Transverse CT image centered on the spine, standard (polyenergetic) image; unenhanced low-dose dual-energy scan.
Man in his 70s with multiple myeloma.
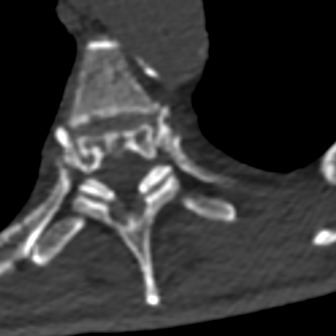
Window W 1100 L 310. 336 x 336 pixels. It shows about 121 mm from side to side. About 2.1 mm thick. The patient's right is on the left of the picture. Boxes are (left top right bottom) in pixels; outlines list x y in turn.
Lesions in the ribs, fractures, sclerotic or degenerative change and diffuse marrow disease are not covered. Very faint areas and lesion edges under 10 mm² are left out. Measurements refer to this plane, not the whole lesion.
Region: thoracic spine.
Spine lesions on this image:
| Finding | Size | Location |
|---|---|---|
| osteolytic lesion | 0.9 x 0.3 cm | in 2 parts (size of the first), (84 70 99 90) and (114 67 121 83) |